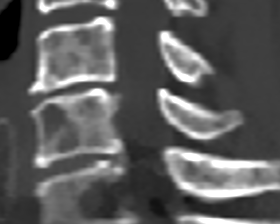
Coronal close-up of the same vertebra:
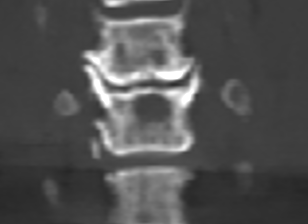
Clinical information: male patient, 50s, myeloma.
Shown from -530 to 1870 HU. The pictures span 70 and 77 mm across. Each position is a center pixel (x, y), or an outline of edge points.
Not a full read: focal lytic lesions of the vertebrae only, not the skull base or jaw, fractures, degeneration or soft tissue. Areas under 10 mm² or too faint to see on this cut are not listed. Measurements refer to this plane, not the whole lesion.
Sagittal and coronal CT close-ups of one vertebra, 40 keV virtual monoenergetic image; low-dose, no contrast.
Cervical spine.
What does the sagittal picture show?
- Lytic lesion, 13 mm, outline (50, 103) (61, 110) (67, 123) (77, 132) (78, 143) (74, 147) (60, 149) (60, 140) (67, 134) (65, 127) (50, 135) (44, 132) (41, 111).
- Lytic lesion, 12 mm, outline (103, 178) (117, 184) (121, 194) (117, 213) (112, 219) (85, 217) (79, 210) (79, 196) (92, 183).
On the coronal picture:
Lytic lesion, 10 mm, outline (144, 94) (157, 94) (169, 102) (170, 111) (163, 120) (140, 123) (132, 111) (132, 102).
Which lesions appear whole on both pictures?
Sagittal center (59, 126) matches coronal center (151, 109); AP 9 mm, transverse 10 mm, craniocaudal 12 mm.